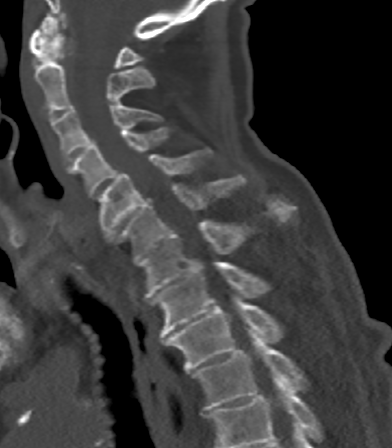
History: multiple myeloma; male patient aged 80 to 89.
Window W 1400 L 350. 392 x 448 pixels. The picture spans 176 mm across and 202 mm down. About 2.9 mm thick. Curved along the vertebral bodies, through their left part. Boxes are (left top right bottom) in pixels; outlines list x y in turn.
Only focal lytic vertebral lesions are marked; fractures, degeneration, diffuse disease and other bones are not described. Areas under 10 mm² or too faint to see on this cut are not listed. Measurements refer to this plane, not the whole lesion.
Spine CT, sagittal reformat, conventional image; unenhanced low-dose dual-energy scan.
Vertebrae in view: C1 to T5.
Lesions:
4 by 4 mm focal lytic lesion, at (112 192 121 201).